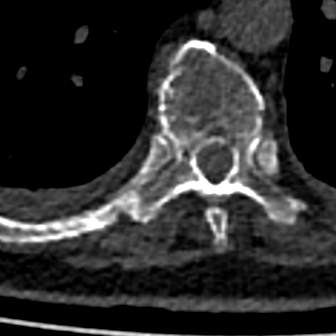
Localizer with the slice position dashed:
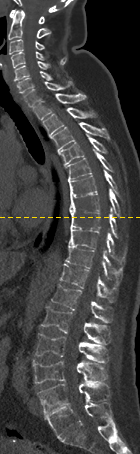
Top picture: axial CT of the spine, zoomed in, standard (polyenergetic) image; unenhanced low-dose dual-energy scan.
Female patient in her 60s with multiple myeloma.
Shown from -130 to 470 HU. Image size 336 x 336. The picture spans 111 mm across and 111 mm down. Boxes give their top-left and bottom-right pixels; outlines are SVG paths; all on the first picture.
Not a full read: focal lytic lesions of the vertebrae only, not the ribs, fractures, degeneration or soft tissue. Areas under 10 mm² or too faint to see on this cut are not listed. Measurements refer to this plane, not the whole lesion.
Levels in the slice: T7 and T8.
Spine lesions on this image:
- 26 x 17 mm focal osteolytic lesion, outline M191 50H203L211 61L224 67L218 79V107L213 110L211 121L202 129L196 128V118L182 111L184 93L170 84L181 74L182 62Z; mean about 30 HU.
- 4 x 3 mm focal osteolytic lesion, at x1=211 y1=127 x2=224 y2=135.